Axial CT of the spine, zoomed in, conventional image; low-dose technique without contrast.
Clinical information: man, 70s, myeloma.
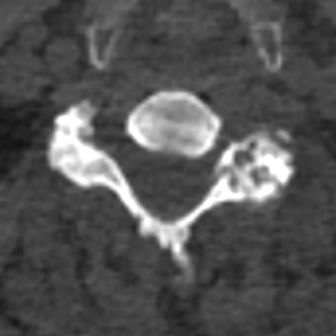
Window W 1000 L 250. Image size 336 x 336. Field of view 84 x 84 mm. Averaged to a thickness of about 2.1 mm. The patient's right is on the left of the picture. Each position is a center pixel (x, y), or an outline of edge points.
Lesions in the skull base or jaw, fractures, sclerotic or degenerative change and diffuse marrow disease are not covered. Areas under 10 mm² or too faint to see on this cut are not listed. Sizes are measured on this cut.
Cervical spine.
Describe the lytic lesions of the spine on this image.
No lytic lesion was outlined on this cut.